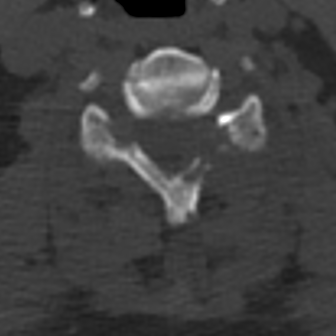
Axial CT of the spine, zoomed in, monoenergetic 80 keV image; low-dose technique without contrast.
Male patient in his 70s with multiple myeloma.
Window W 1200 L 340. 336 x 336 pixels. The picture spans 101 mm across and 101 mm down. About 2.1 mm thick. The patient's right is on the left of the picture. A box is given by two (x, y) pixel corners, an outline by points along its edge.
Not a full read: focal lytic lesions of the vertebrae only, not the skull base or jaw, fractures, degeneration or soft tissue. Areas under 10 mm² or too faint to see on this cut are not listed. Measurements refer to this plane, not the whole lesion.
The slice lies in the cervical spine.
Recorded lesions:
No focal lytic lesion is marked on this image.